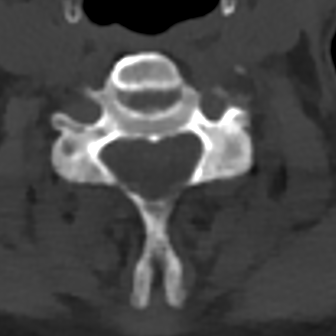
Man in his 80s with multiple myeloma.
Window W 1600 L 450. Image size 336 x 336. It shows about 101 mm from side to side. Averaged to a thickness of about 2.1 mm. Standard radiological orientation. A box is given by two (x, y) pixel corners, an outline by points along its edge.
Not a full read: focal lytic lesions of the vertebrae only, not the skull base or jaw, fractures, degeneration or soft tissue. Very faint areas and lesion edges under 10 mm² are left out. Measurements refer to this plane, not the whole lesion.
Transverse CT image centered on the spine, 40 keV virtual monoenergetic image; low-dose, no contrast.
Region: cervical spine.
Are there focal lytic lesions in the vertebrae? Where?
No lytic lesion is recorded on this cut.